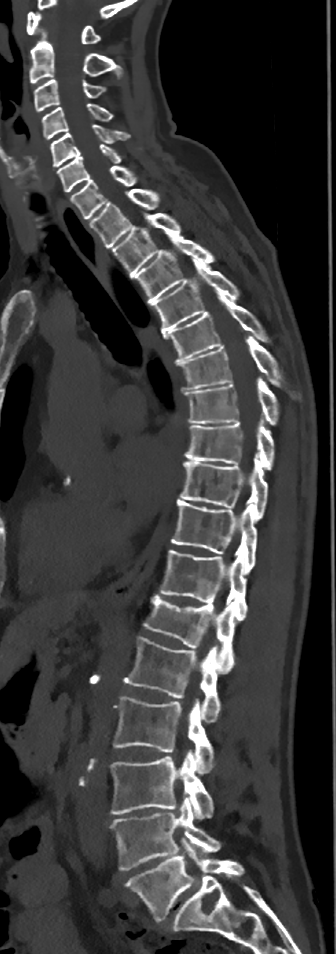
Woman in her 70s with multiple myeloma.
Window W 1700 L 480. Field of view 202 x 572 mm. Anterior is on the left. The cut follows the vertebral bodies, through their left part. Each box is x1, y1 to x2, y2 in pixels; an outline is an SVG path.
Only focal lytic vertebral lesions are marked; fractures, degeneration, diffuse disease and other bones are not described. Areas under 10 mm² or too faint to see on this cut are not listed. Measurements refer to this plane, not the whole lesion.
Sagittal reconstruction of a spine CT, monoenergetic 40 keV image; low-dose technique without contrast.
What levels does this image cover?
Levels shown: C1 to L5.
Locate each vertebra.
C1: x1=26 y1=12 x2=100 y2=44
C2: x1=29 y1=36 x2=121 y2=82
C3: x1=35 y1=79 x2=105 y2=110
C4: x1=42 y1=104 x2=112 y2=138
C5: x1=50 y1=125 x2=129 y2=166
C6: x1=57 y1=144 x2=120 y2=192
C7: x1=70 y1=166 x2=134 y2=218
T1: x1=90 y1=189 x2=158 y2=246
T2: x1=113 y1=213 x2=179 y2=275
T3: x1=131 y1=232 x2=212 y2=301
T4: x1=152 y1=258 x2=238 y2=329
T5: x1=161 y1=294 x2=269 y2=359
T6: x1=176 y1=336 x2=296 y2=395
T7: x1=185 y1=378 x2=278 y2=424
T8: x1=186 y1=424 x2=274 y2=469
T9: x1=180 y1=457 x2=267 y2=519
T10: x1=171 y1=500 x2=256 y2=571
T11: x1=160 y1=550 x2=247 y2=619
T12: x1=145 y1=596 x2=237 y2=673
L1: x1=125 y1=638 x2=219 y2=721
L2: x1=114 y1=698 x2=212 y2=773
L3: x1=111 y1=750 x2=212 y2=818
L4: x1=111 y1=798 x2=219 y2=869
L5: x1=127 y1=844 x2=243 y2=920
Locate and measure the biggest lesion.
13 mm osteolytic lesion, at x1=223 y1=513 x2=229 y2=534.
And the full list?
4 mm osteolytic lesion, at x1=65 y1=139 x2=71 y2=144.
9 mm osteolytic lesion, at x1=125 y1=255 x2=137 y2=267.
9 mm osteolytic lesion, at x1=135 y1=230 x2=146 y2=243.
11 mm osteolytic lesion, at x1=200 y1=438 x2=205 y2=455.
10 mm osteolytic lesion, at x1=200 y1=480 x2=207 y2=496.
7 mm osteolytic lesion, at x1=212 y1=475 x2=222 y2=484.
10 mm osteolytic lesion, at x1=201 y1=514 x2=211 y2=527.
13 mm osteolytic lesion, at x1=223 y1=513 x2=229 y2=534.
10 mm osteolytic lesion, at x1=175 y1=559 x2=188 y2=574.
8 mm osteolytic lesion, at x1=143 y1=645 x2=151 y2=657.
8 mm osteolytic lesion, at x1=131 y1=711 x2=135 y2=723.
6 mm osteolytic lesion, at x1=150 y1=714 x2=158 y2=722.